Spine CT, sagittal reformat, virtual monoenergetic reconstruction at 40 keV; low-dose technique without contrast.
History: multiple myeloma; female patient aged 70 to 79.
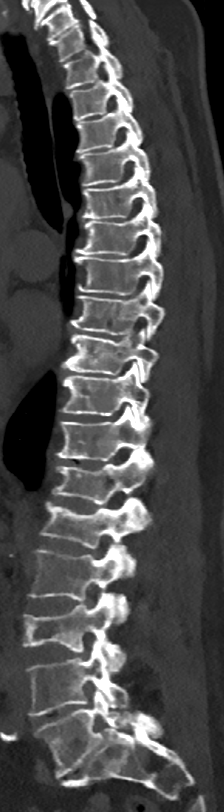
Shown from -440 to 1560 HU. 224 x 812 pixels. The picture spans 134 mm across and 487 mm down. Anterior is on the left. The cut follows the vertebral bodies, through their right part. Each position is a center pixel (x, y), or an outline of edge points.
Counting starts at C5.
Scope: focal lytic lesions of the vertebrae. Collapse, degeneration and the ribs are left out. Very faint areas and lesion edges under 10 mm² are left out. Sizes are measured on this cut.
The image shows C5 to L5.
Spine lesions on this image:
5 by 3 mm osteolytic lesion, at center (75, 66).
18 by 13 mm osteolytic lesion, at center (103, 237).
4 by 3 mm osteolytic lesion, at center (84, 391).
17 by 10 mm osteolytic lesion, in 2 parts (size of the first), center (45, 629) and center (67, 622).
7 by 5 mm osteolytic lesion, at center (75, 742).